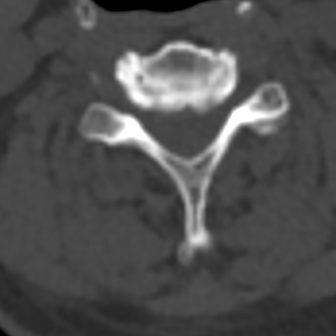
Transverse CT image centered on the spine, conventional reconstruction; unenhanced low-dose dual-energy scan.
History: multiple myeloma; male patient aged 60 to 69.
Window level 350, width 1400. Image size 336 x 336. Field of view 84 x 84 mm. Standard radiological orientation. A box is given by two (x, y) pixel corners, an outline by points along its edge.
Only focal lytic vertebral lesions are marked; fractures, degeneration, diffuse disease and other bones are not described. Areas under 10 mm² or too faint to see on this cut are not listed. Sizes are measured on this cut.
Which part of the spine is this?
Cervical spine.
The slice cuts parts of C5 and C6.
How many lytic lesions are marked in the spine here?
No focal lytic lesion is marked on this image.